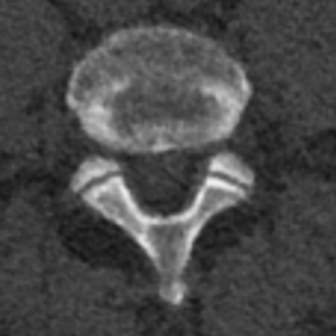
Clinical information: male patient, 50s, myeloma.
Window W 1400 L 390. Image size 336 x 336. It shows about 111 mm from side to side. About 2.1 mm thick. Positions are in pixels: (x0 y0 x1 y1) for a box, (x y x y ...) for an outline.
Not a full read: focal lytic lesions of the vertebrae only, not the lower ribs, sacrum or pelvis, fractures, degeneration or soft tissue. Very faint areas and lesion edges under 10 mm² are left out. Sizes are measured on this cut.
Spine CT, axial close-up, standard (polyenergetic) image; low-dose, no contrast.
Lumbar spine.
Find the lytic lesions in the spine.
No lytic lesion was outlined on this cut.